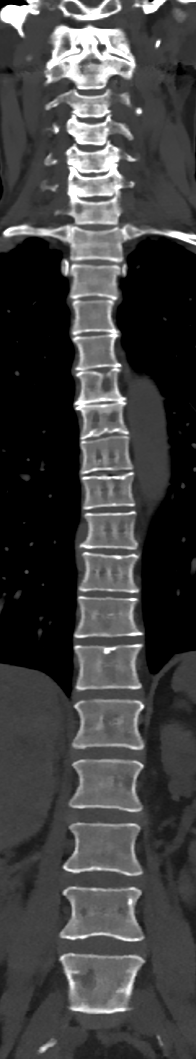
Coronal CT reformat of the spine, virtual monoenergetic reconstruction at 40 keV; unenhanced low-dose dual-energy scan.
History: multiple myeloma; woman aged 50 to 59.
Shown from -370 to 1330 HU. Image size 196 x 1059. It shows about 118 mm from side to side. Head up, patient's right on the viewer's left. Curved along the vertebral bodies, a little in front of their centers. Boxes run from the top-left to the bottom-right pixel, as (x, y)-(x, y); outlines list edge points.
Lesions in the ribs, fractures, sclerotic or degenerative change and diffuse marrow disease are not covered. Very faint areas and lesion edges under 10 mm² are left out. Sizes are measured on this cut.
Levels shown: C1 to L5.
Levels:
C1: (46, 26)-(133, 66); C2: (44, 36)-(134, 88); C3: (46, 89)-(139, 117); C4: (52, 116)-(132, 144); C5: (44, 144)-(136, 172); C6: (41, 165)-(134, 196); C7: (57, 193)-(120, 224); T1: (70, 227)-(122, 261); T2: (70, 264)-(118, 298); T3: (72, 300)-(116, 333); T4: (73, 334)-(120, 369); T5: (76, 369)-(124, 403); T6: (77, 402)-(127, 437); T7: (82, 437)-(131, 472); T8: (82, 473)-(134, 508); T9: (80, 512)-(137, 548); T10: (79, 553)-(137, 592); T11: (75, 597)-(141, 637); T12: (75, 644)-(142, 689); L1: (72, 699)-(144, 749); L2: (69, 760)-(142, 810); L3: (63, 824)-(142, 873); L4: (60, 887)-(144, 940); L5: (60, 953)-(144, 1012)
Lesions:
Focal osteolytic lesion, 5 x 3 mm, at (76, 203)-(81, 211). Focal osteolytic lesion, 9 x 6 mm, at (101, 377)-(111, 391). Focal osteolytic lesion, 10 x 4 mm, at (91, 412)-(98, 427). Focal osteolytic lesion, 7 x 5 mm, at (107, 411)-(116, 421). Focal osteolytic lesion, 6 x 3 mm, at (96, 450)-(100, 459). 4 x 3 mm focal osteolytic lesion, at (109, 452)-(113, 457). 10 x 5 mm focal osteolytic lesion, at (101, 482)-(108, 497). Focal osteolytic lesion, 9 x 4 mm, at (114, 480)-(120, 493). Focal osteolytic lesion, 7 x 4 mm, at (104, 522)-(111, 533). 8 x 4 mm focal osteolytic lesion, at (118, 520)-(124, 532). 6 x 4 mm focal osteolytic lesion, seen as 2 separate areas, of which the first was measured, (99, 568)-(105, 576) and (112, 569)-(117, 580). Focal osteolytic lesion, 12 x 7 mm, at (98, 609)-(110, 626). Focal osteolytic lesion, 13 x 7 mm, at (103, 711)-(117, 731). 11 x 8 mm focal osteolytic lesion, at (114, 775)-(132, 788). 13 x 9 mm focal osteolytic lesion, at (72, 969)-(92, 985).
Total: 15 focal osteolytic lesions.